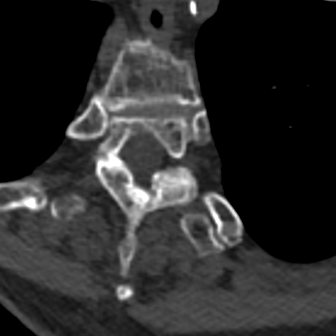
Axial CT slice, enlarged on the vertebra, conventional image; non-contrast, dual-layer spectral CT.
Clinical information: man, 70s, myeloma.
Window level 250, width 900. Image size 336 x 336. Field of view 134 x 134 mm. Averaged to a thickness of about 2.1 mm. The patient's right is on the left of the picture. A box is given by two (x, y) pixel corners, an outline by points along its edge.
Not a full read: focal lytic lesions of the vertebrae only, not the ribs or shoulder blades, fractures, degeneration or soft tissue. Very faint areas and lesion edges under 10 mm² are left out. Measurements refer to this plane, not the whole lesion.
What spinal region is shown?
Thoracic spine.
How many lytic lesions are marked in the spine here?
One osteolytic lesion.
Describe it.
- Osteolytic lesion, 9 mm, seen as 2 separate areas, of which the first was measured, (127, 75)-(147, 90) and (123, 53)-(141, 69).